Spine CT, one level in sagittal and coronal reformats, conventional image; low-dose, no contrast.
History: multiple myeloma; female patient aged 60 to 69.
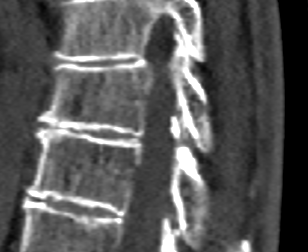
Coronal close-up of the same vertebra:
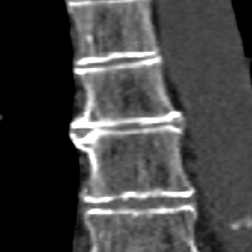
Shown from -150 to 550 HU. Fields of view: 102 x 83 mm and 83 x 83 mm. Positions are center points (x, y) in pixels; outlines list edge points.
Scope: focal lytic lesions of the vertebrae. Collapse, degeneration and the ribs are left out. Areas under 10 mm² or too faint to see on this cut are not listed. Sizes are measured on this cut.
The pictures show the thoracic spine.
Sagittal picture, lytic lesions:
| Finding | Size | Location |
|---|---|---|
| focal osteolytic lesion | 8 x 4 mm | center (75, 106) |
| focal osteolytic lesion | 9 x 3 mm | center (64, 177) |
| focal osteolytic lesion | 6 x 3 mm | center (94, 155) |
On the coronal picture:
| Label | Size on this cut | Position |
|---|---|---|
| focal osteolytic lesion | 15 x 11 mm | center (107, 29) |
| focal osteolytic lesion | 21 x 13 mm | center (126, 93) |
| focal osteolytic lesion | 10 x 6 mm | center (160, 173) |
| focal osteolytic lesion | partly visible | center (168, 240) |
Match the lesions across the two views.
The lesion at center (75, 106) (sagittal) is the one at center (126, 93) (coronal): 4 mm front to back, 20 mm side to side, 13 mm tall.
Sagittal center (64, 177) matches coronal center (160, 173); AP 3 mm, transverse 6 mm, craniocaudal 9 mm.